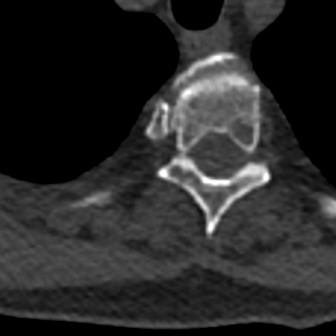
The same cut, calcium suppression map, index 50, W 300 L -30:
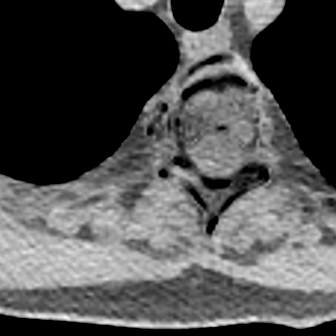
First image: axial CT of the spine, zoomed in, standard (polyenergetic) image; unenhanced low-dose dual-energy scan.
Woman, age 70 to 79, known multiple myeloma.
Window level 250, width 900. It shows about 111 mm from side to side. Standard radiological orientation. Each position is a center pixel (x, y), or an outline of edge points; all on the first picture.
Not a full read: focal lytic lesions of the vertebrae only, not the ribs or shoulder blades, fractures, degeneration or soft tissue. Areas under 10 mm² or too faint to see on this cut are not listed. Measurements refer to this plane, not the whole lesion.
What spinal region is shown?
Thoracic spine.
The slice cuts parts of T2 and T3.
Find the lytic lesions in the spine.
0.7 x 0.4 cm lytic lesion, at center (183, 170).
0.8 x 0.6 cm lytic lesion, at center (242, 131).